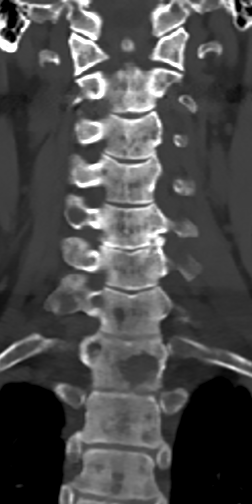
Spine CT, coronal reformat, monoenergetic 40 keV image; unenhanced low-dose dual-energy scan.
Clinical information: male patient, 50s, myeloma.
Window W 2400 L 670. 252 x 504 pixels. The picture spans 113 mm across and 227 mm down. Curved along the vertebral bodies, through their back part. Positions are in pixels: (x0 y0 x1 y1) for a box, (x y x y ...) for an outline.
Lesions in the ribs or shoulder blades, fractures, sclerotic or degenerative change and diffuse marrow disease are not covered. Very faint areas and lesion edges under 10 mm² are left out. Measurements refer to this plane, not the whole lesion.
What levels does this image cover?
Vertebrae in view: C1 to T3.
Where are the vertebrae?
C1: (40 27 221 75)
C2: (73 67 197 112)
C3: (74 111 186 159)
C4: (70 153 193 203)
C5: (64 196 197 248)
C6: (62 237 197 289)
C7: (46 275 188 335)
T1: (80 333 168 390)
T2: (81 391 162 447)
T3: (74 448 158 499)
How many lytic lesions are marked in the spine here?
Six osteolytic lesions.
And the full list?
Osteolytic lesion, 9 mm, at (68 207 86 222).
Osteolytic lesion, 9 mm, at (58 294 75 310).
Osteolytic lesion, 6 mm, at (92 295 104 304).
Osteolytic lesion, 5 mm, at (89 343 100 351).
Osteolytic lesion, 16 mm, at (124 353 156 383).
Osteolytic lesion, 5 mm, at (113 483 121 492).